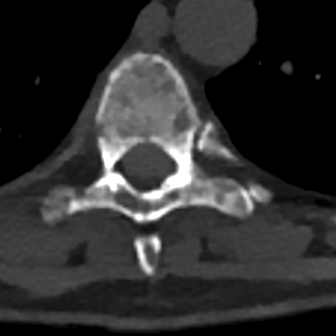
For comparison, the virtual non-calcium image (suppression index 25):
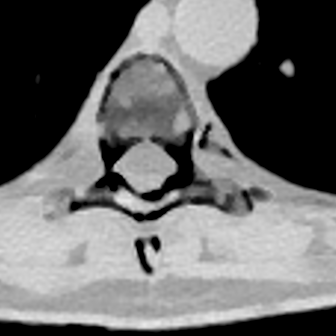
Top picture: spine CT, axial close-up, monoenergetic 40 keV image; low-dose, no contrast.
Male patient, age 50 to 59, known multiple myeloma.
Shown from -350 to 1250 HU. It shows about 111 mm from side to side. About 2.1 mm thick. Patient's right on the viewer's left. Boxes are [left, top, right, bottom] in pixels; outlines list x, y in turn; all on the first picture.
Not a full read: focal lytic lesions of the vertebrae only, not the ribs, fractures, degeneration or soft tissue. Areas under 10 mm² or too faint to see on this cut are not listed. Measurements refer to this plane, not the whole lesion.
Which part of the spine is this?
Thoracic spine.
Vertebra: [43, 54, 252, 222].
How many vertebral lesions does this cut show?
Two focal osteolytic lesions.
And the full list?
- 7 by 4 mm focal osteolytic lesion, at [120, 193, 138, 207].
- 10 by 6 mm focal osteolytic lesion, at [173, 108, 190, 136].